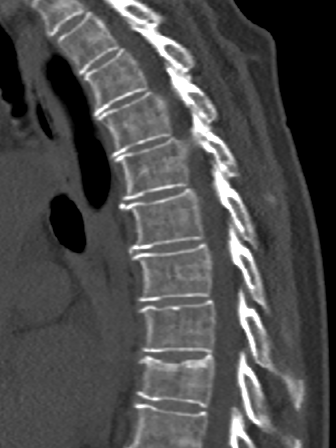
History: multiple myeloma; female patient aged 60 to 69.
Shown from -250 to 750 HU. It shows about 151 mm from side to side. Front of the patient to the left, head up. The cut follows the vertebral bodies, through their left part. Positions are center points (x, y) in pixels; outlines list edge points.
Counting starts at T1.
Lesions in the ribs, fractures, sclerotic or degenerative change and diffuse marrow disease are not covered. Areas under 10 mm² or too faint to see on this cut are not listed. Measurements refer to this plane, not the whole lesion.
Sagittal CT reformat of the spine, conventional image; unenhanced low-dose dual-energy scan.
Levels shown: T1 to T10.
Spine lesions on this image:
| Finding | Size | Location |
|---|---|---|
| focal lytic lesion | 7 x 3 mm | center (104, 95) |
| focal lytic lesion | 7 x 5 mm | center (126, 137) |
| focal lytic lesion | 6 x 5 mm | center (133, 162) |
| focal lytic lesion | 5 x 4 mm | center (158, 317) |